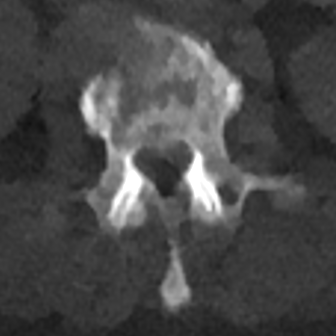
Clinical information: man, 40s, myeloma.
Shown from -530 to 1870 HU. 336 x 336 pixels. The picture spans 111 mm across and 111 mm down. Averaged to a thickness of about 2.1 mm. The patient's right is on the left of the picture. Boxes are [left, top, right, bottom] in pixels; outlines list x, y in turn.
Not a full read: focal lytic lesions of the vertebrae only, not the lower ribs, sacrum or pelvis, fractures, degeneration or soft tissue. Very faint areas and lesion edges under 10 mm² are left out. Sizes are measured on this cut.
Transverse CT image centered on the spine, monoenergetic 40 keV image; unenhanced low-dose dual-energy scan.
The slice lies in the lumbar spine.
The vertebra's cross-section is at [79, 26, 300, 231].
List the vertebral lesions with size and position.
27 by 13 mm focal lytic lesion, outline [135, 41, 137, 41, 137, 52, 134, 61, 128, 62, 125, 69, 131, 73, 130, 81, 135, 88, 143, 91, 143, 96, 137, 103, 137, 111, 130, 115, 126, 123, 120, 116, 120, 107, 123, 102, 120, 92, 125, 81, 116, 65, 111, 66, 104, 76, 103, 64, 110, 54, 127, 43, 131, 44]. Focal lytic lesion, 7 by 5 mm, at [218, 185, 237, 204].
Summary: two focal lytic lesions. Largest: 27 by 13 mm.